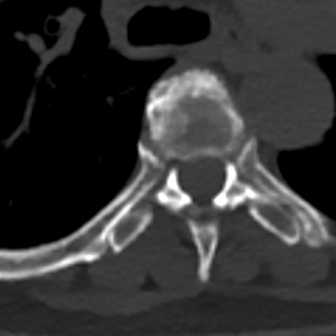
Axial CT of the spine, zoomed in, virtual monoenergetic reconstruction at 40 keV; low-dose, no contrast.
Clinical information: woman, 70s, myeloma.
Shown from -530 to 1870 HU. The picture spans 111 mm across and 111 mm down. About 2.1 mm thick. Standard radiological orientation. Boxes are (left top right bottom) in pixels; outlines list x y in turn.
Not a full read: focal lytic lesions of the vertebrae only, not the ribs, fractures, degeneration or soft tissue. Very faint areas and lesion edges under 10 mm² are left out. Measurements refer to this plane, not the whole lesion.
The slice lies in the thoracic spine.
The slice cuts parts of T5 and T6.
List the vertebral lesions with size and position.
No lytic lesion is recorded on this cut.